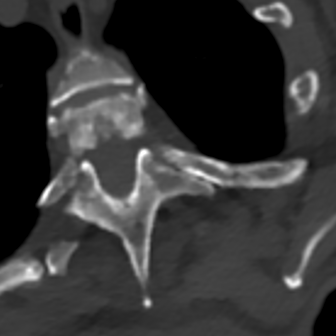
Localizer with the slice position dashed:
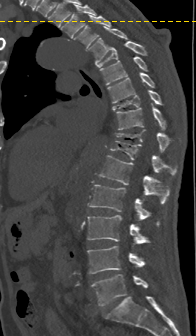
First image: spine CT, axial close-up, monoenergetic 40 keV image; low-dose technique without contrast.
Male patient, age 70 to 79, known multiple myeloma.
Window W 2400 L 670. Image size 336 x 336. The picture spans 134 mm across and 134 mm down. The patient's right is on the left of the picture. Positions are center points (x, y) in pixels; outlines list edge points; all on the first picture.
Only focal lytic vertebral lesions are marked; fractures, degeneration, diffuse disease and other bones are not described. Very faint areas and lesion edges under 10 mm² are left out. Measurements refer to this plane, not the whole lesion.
The slice cuts parts of T2, T3, T4 and T5.
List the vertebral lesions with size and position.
No focal lytic lesion is marked on this image.